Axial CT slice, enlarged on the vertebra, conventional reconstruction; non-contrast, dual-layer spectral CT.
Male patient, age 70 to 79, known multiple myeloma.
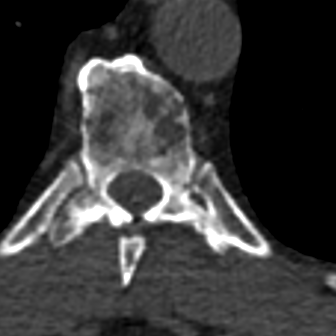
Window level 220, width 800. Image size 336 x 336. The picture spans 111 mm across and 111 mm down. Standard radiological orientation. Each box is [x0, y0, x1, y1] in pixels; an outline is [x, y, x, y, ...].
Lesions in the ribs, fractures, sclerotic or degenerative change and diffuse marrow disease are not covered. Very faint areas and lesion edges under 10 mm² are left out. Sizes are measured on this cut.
Thoracic spine.
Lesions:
- 1.1 x 0.7 cm focal lytic lesion, at [92, 111, 112, 145].
- 1.5 x 1.0 cm focal lytic lesion, in 2 parts (size of the first), [154, 102, 185, 145] and [142, 88, 162, 118].